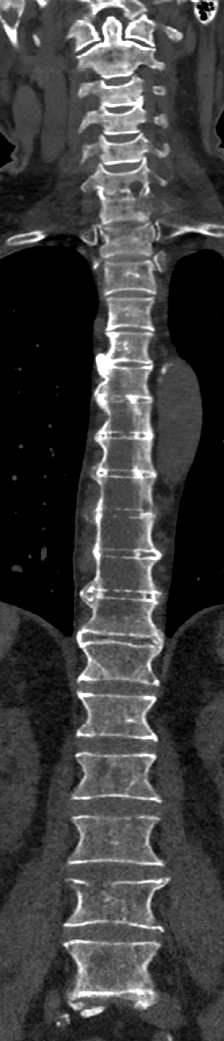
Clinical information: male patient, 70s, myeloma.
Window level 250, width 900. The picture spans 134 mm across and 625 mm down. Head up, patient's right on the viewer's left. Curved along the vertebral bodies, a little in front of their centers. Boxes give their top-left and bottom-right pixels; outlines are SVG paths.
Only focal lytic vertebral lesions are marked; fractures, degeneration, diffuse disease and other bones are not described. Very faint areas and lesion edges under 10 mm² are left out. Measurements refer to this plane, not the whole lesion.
Coronal reconstruction of a spine CT, conventional reconstruction; low-dose technique without contrast.
The image shows C1 to L5.
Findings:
0.7 x 0.5 cm focal lytic lesion, at x1=103 y1=51 x2=111 y2=61. 0.9 x 0.8 cm focal lytic lesion, in 2 parts (size of the first), x1=129 y1=182 x2=142 y2=195 and x1=140 y1=197 x2=154 y2=204; about 0 HU inside. Focal lytic lesion, 0.5 x 0.4 cm, at x1=140 y1=265 x2=147 y2=272. Focal lytic lesion, 1.3 x 0.8 cm, at x1=109 y1=372 x2=121 y2=393; about 100 HU inside. 1.6 x 1.2 cm focal lytic lesion, at x1=111 y1=412 x2=133 y2=431; about 60 HU inside. Focal lytic lesion, 2.1 x 1.6 cm, outline M116 439L133 441L134 452L131 454V468L129 469L113 468L108 464V451L111 446L110 442Z; about 50 HU inside. Focal lytic lesion, 2.2 x 2.0 cm, outline M109 478H128L131 483L135 485L137 498L131 507H115L114 510H110L104 503V484Z; about 50 HU inside. Focal lytic lesion, 2.7 x 2.0 cm, outline M106 515L128 517L137 520L141 530L138 531L137 537L133 540L136 547L112 548L103 545L101 521Z; about 40 HU inside. Focal lytic lesion, 2.8 x 1.9 cm, outline M102 558L132 560L134 566L139 571L138 587L136 589L105 588L101 576Z; about 50 HU inside. Focal lytic lesion, 2.6 x 1.4 cm, at x1=97 y1=599 x2=140 y2=622; about 40 HU inside. 1.0 x 0.6 cm focal lytic lesion, at x1=98 y1=759 x2=108 y2=775; about 40 HU inside. Focal lytic lesion, 0.9 x 0.5 cm, at x1=111 y1=768 x2=119 y2=782. 1.5 x 0.6 cm focal lytic lesion, at x1=79 y1=884 x2=103 y2=893; about 50 HU inside. Focal lytic lesion, 1.1 x 0.6 cm, at x1=136 y1=888 x2=147 y2=904; about 50 HU inside. Focal lytic lesion, 1.3 x 0.9 cm, at x1=91 y1=949 x2=109 y2=969; about 60 HU inside.
Total: 15 focal lytic lesions.